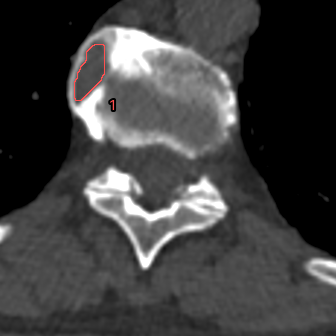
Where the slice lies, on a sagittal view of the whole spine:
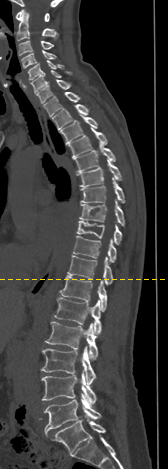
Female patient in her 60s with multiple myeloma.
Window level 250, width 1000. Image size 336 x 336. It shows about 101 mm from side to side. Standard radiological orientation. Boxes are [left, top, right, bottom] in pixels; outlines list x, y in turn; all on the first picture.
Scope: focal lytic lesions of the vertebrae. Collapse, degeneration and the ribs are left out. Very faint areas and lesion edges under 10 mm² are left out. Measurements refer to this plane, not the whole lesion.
Top picture: axial CT slice, enlarged on the vertebra, conventional reconstruction; unenhanced low-dose dual-energy scan.
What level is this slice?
Levels in the slice: T11 and T12.
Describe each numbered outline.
1. 18 by 7 mm focal lytic lesion, at [75, 45, 103, 99].